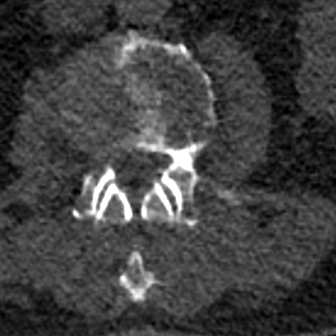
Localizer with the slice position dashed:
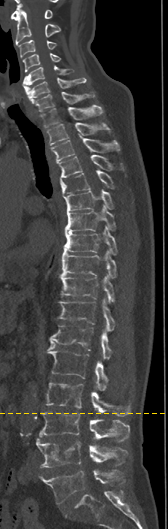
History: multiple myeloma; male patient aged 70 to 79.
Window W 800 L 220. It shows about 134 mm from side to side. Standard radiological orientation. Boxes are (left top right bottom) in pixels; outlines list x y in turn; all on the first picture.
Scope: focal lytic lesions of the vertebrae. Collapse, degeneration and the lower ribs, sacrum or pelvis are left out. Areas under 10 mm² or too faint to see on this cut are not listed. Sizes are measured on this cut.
First image: transverse CT image centered on the spine, conventional reconstruction; low-dose technique without contrast.
Levels in the slice: L2 and L3.
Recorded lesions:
Osteolytic lesion, 32 by 20 mm, outline (173 66 184 69 192 81 204 89 204 99 197 104 204 113 199 136 194 138 195 130 189 129 186 132 187 140 181 146 166 142 166 120 157 109 163 98 169 98 157 87 155 78 163 71 172 73).
Total: one osteolytic lesion.